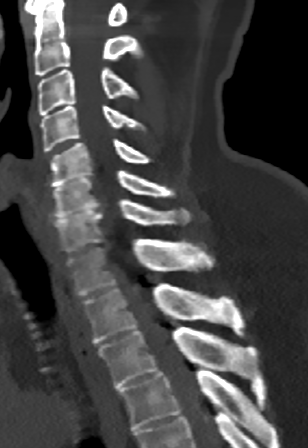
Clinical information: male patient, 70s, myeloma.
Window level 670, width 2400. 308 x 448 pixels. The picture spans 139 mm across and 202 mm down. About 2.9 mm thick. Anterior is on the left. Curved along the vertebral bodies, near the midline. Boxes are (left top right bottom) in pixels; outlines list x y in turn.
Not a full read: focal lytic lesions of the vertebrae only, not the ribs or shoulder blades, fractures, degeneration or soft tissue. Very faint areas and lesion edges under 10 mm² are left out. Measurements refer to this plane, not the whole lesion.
Sagittal CT reformat of the spine, virtual monoenergetic reconstruction at 40 keV; low-dose, no contrast.
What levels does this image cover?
The image shows C1 to T5.
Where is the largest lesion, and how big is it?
No lytic lesion was outlined on this cut.